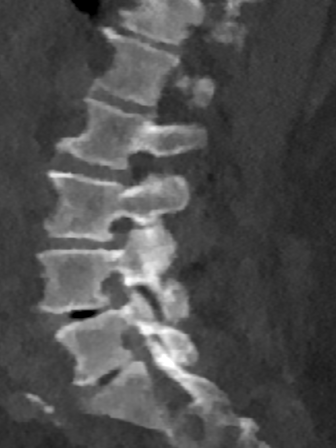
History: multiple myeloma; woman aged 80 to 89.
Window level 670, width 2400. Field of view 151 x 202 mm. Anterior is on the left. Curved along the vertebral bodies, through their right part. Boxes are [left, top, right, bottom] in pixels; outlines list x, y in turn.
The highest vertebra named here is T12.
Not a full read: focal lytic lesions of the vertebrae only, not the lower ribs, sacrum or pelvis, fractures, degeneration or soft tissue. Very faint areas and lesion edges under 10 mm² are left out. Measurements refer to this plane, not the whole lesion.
Sagittal CT reformat of the spine, 40 keV virtual monoenergetic image; low-dose technique without contrast.
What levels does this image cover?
The image shows T12 to L5.
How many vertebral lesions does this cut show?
No lytic lesion was outlined on this cut.